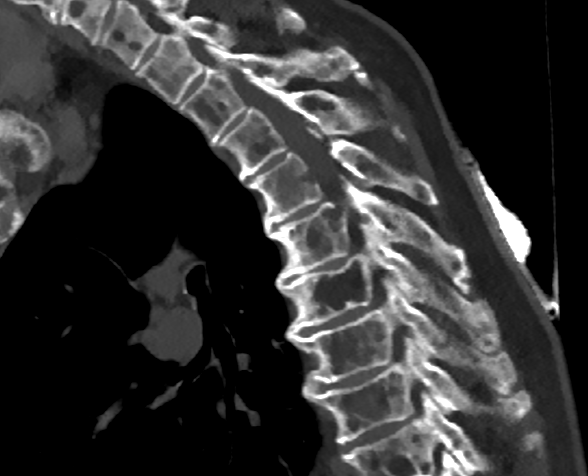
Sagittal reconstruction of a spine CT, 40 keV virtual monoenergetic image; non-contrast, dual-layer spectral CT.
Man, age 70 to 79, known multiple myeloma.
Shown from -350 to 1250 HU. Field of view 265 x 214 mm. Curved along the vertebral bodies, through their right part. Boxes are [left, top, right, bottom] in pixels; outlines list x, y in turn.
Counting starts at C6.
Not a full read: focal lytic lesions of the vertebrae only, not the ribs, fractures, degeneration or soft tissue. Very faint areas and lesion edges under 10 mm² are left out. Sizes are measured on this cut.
The image shows C6 to T11.
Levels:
C6: [18, 0, 62, 23]
C7: [61, 0, 110, 44]
T1: [103, 0, 188, 68]
T2: [137, 9, 303, 104]
T3: [179, 48, 366, 142]
T4: [220, 77, 360, 178]
T5: [250, 140, 435, 222]
T6: [265, 183, 470, 292]
T7: [278, 225, 499, 352]
T8: [287, 284, 514, 392]
T9: [304, 339, 529, 443]
T10: [343, 395, 539, 475]
T11: [441, 452, 466, 475]
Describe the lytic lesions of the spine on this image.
Focal osteolytic lesion, partly shown, at [70, 0, 84, 17]. Focal osteolytic lesion, 0.6 x 0.4 cm, at [113, 31, 123, 40]. 0.6 x 0.4 cm focal osteolytic lesion, at [129, 41, 141, 50]. Focal osteolytic lesion, 0.6 x 0.4 cm, at [146, 69, 158, 78]. Focal osteolytic lesion, 1.5 x 0.8 cm, outline [199, 98, 205, 99, 214, 110, 214, 113, 219, 116, 221, 122, 218, 125, 203, 120, 198, 116, 194, 109, 194, 103]. 0.5 x 0.3 cm focal osteolytic lesion, at [218, 102, 225, 110]. 1.6 x 0.9 cm focal osteolytic lesion, outline [264, 129, 267, 130, 267, 134, 276, 144, 268, 153, 261, 155, 256, 161, 252, 161, 250, 160, 250, 156, 256, 154, 250, 147, 255, 142, 263, 141]. Focal osteolytic lesion, 1.4 x 0.6 cm, at [302, 97, 333, 109]. Focal osteolytic lesion, 0.6 x 0.4 cm, at [300, 173, 312, 181]. Focal osteolytic lesion, 1.4 x 0.9 cm, outline [310, 227, 314, 227, 321, 232, 321, 244, 330, 246, 331, 248, 329, 251, 324, 252, 322, 249, 315, 250, 309, 247, 305, 242, 307, 231]. Focal osteolytic lesion, 1.1 x 0.8 cm, at [322, 209, 340, 231]. Focal osteolytic lesion, 3.0 x 1.8 cm, outline [354, 262, 360, 263, 360, 274, 364, 281, 363, 299, 360, 301, 348, 299, 342, 309, 333, 309, 327, 305, 324, 313, 318, 313, 320, 303, 312, 298, 318, 281, 323, 276, 332, 277, 344, 273]. 2.0 x 1.5 cm focal osteolytic lesion, outline [344, 332, 348, 332, 357, 340, 355, 361, 346, 359, 344, 370, 341, 373, 333, 373, 332, 358, 325, 350, 324, 345, 327, 340, 332, 338, 331, 334, 338, 333, 339, 336, 344, 336]. Focal osteolytic lesion, 1.8 x 1.3 cm, outline [354, 392, 360, 393, 360, 402, 362, 404, 367, 403, 370, 406, 371, 411, 369, 415, 359, 413, 353, 415, 360, 421, 358, 427, 353, 431, 348, 427, 348, 413, 341, 408, 340, 402, 344, 395]. 1.2 x 0.8 cm focal osteolytic lesion, at [376, 387, 400, 409]. Partly shown focal osteolytic lesion, outline [387, 448, 403, 456, 410, 462, 427, 463, 429, 465, 427, 472, 424, 473, 416, 466, 411, 475, 392, 475, 385, 466, 381, 466, 379, 470, 384, 475, 369, 475, 371, 469, 365, 461, 371, 457, 371, 451, 379, 456].
In all, 16 focal osteolytic lesions on this image.